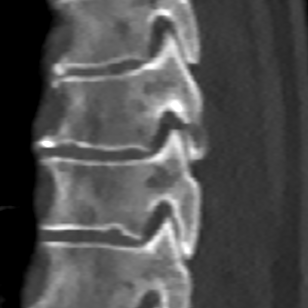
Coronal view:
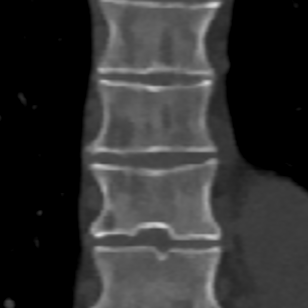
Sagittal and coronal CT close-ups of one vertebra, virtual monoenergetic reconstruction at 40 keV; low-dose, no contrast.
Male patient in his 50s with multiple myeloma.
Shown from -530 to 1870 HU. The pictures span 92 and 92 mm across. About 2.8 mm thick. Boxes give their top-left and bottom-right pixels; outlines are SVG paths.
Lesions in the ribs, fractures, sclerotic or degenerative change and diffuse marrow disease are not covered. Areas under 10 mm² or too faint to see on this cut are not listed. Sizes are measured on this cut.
Region: thoracic spine.
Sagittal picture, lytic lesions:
- Focal osteolytic lesion, 4 x 4 mm, at x1=115 y1=21 x2=128 y2=34.
- Focal osteolytic lesion, 6 x 3 mm, at x1=89 y1=116 x2=100 y2=134.
- Focal osteolytic lesion, 5 x 4 mm, at x1=190 y1=126 x2=202 y2=140.
- Focal osteolytic lesion, 6 x 4 mm, at x1=147 y1=169 x2=164 y2=187.
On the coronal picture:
- Focal osteolytic lesion, 7 x 2 mm, at x1=122 y1=15 x2=130 y2=38.
- Focal osteolytic lesion, 9 x 7 mm, at x1=107 y1=119 x2=130 y2=145.
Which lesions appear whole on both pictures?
Sagittal x1=89 y1=116 x2=100 y2=134 matches coronal x1=107 y1=119 x2=130 y2=145; AP 3 mm, transverse 7 mm, craniocaudal 8 mm.